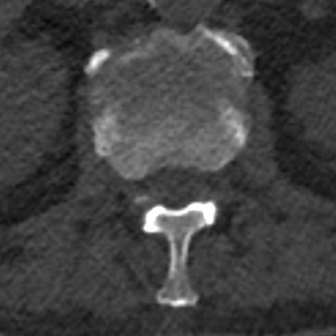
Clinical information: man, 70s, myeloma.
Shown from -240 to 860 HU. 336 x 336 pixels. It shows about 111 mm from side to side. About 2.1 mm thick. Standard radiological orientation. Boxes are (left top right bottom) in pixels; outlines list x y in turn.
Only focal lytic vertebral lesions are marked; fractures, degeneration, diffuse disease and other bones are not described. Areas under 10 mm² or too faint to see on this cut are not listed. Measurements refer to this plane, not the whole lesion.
Spine CT, axial close-up, conventional reconstruction; low-dose technique without contrast.
The slice lies in the lumbar spine.
The slice cuts parts of L1 and L2.
The vertebra's cross-section is at (95 109 247 305).
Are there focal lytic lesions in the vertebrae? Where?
No lytic lesion is recorded on this cut.